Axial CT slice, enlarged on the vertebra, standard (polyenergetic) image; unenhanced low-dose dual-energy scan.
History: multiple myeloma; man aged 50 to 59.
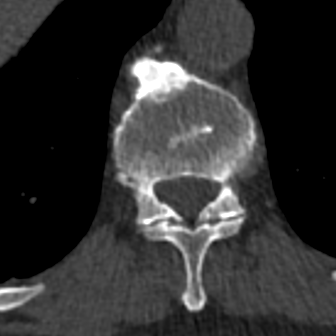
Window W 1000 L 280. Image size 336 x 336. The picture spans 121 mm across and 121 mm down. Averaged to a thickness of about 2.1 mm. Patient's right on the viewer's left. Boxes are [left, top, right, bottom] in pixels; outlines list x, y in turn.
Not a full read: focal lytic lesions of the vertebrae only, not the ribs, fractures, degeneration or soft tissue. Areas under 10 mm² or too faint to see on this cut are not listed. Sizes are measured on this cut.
Thoracic spine.
The vertebra's cross-section is at [114, 55, 255, 225].
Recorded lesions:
No focal lytic lesion is marked on this image.